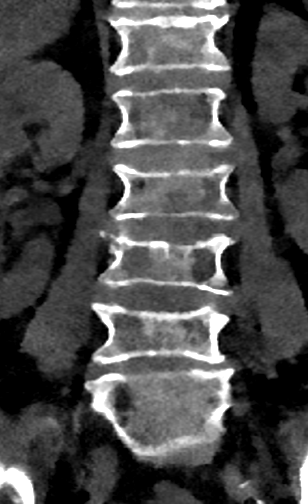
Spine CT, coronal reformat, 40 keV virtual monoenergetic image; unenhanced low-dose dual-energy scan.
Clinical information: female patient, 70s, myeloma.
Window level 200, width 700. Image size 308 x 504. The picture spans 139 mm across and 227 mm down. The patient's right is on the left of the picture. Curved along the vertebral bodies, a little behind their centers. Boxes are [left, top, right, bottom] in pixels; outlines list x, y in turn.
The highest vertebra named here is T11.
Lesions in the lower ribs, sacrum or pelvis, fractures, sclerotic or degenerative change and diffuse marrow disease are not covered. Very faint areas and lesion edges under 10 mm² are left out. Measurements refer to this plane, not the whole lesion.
Vertebrae in view: T11 to L5.
Levels:
T11: [113, 0, 223, 7]; T12: [111, 16, 228, 74]; L1: [111, 89, 230, 146]; L2: [112, 165, 236, 219]; L3: [100, 236, 230, 293]; L4: [93, 304, 228, 362]; L5: [87, 370, 232, 453]
Recorded lesions:
6 x 4 mm lytic lesion, at [132, 180, 144, 188]. 15 x 12 mm lytic lesion, at [190, 249, 215, 281]. Lytic lesion, 12 x 7 mm, at [113, 314, 138, 328]. 14 x 7 mm lytic lesion, outline [194, 319, 200, 320, 208, 329, 208, 337, 206, 340, 201, 340, 197, 332, 188, 331, 181, 323]. Lytic lesion, 11 x 8 mm, at [115, 387, 132, 411].
Total: five lytic lesions.